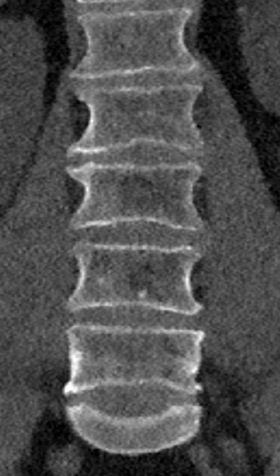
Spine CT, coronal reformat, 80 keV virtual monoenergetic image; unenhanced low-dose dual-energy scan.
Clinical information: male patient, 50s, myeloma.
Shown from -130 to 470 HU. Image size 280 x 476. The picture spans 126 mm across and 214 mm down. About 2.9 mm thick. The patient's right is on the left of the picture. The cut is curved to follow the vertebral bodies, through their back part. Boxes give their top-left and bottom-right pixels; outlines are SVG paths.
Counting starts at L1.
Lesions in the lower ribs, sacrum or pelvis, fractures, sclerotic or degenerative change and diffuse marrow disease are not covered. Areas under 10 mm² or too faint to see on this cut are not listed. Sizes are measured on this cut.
The image shows L1 to L5.
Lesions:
No lytic lesion was outlined on this cut.